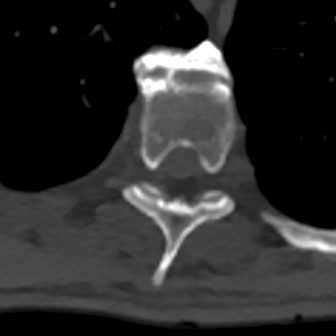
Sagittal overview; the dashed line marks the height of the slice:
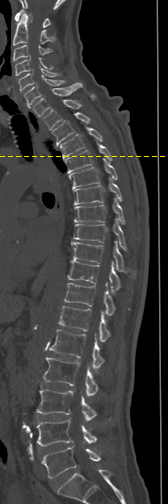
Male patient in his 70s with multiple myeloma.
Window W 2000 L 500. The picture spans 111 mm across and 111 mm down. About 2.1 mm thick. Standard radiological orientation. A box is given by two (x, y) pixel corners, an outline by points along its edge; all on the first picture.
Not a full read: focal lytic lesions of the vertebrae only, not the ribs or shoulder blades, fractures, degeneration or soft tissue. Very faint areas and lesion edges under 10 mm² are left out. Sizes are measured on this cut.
First image: spine CT, axial close-up, monoenergetic 40 keV image; low-dose technique without contrast.
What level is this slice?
The slice cuts parts of T3 and T4.
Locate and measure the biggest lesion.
No lytic lesion was outlined on this cut.